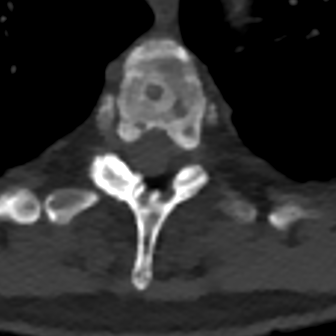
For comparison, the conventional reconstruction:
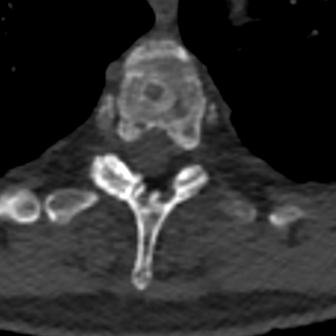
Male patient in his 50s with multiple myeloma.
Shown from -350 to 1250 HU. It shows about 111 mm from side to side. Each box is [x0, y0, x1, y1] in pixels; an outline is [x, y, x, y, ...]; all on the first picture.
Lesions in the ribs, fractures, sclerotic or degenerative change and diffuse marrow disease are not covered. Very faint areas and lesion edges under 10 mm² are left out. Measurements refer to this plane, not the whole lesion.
First image: axial CT slice, enlarged on the vertebra, 40 keV virtual monoenergetic image; unenhanced low-dose dual-energy scan.
Region: thoracic spine.
The slice cuts parts of T3, T4 and T5.
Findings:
Focal osteolytic lesion, 0.6 x 0.5 cm, at [146, 85, 163, 99]. 0.6 x 0.5 cm focal osteolytic lesion, at [171, 98, 187, 117].
In all, two focal osteolytic lesions on this image.